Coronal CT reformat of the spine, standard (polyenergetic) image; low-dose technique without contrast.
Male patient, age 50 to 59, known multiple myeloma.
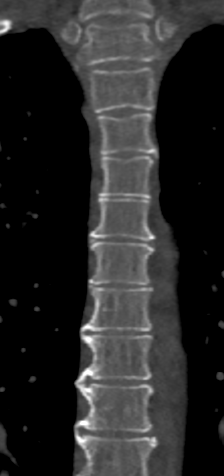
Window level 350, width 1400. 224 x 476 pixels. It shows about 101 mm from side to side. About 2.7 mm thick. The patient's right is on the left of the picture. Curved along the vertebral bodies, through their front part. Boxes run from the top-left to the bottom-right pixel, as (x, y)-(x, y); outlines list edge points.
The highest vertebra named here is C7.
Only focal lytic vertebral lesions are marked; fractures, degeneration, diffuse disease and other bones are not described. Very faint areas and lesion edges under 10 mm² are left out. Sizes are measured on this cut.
The image shows C7 to T10.
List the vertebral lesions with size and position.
10 by 5 mm lytic lesion, at (135, 77)-(146, 97). Lytic lesion, 6 by 3 mm, at (107, 294)-(114, 307). 11 by 7 mm lytic lesion, at (95, 448)-(111, 470).
In all, three lytic lesions on this image.